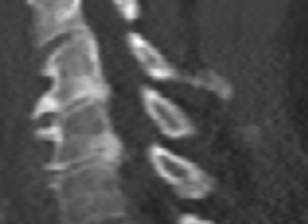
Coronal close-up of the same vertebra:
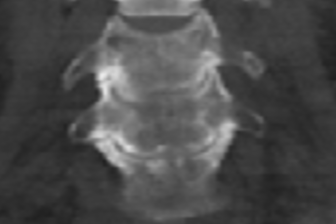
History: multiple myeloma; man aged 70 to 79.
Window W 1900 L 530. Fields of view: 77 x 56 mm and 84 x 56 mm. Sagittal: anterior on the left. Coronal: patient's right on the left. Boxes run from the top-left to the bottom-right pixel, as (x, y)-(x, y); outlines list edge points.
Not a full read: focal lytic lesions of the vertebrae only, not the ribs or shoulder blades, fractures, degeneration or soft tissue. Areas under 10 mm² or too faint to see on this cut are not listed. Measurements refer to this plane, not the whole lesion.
Two enlarged CT reformats of a vertebra, sagittal then coronal, conventional image; unenhanced low-dose dual-energy scan.
The pictures show the cervical spine.
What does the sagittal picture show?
No focal lytic lesion is marked on this image.
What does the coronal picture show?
No focal lytic lesion is marked on this image.